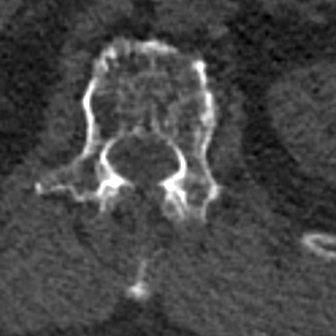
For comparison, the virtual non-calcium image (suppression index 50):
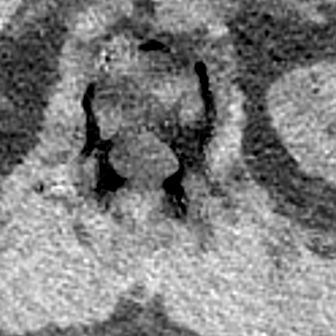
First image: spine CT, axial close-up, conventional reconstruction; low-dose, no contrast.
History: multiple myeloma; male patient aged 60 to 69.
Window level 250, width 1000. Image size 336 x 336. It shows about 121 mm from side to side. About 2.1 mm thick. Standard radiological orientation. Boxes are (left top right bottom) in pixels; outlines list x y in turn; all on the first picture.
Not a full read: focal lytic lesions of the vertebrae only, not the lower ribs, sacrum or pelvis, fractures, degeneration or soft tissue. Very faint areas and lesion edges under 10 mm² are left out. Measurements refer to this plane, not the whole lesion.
Thoracic and lumbar spine.
Levels in the slice: T12 and L1.
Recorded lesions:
| Finding | Size | Location |
|---|---|---|
| lytic lesion | 6 mm | (84 159 94 174) |
| lytic lesion | 18 mm | outline (94 95 109 99 115 103 117 112 130 115 133 118 131 127 129 128 127 122 123 120 111 136 103 138 100 135 100 125 92 111 92 97) |
| lytic lesion | 16 mm | (108 53 148 76) |
| lytic lesion | 20 mm | seen as 2 separate areas, of which the first was measured, outline (159 58 167 58 172 62 172 72 180 83 190 78 197 82 197 88 189 93 178 90 176 92 177 98 167 105 167 110 164 113 157 108 157 101 161 101 173 89 173 86 165 68 157 67) and (179 99 199 131) |